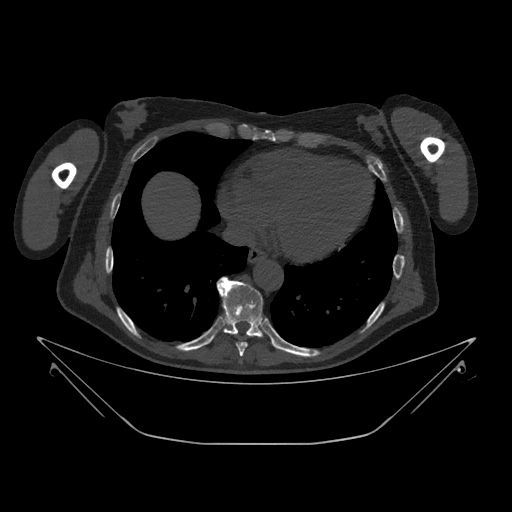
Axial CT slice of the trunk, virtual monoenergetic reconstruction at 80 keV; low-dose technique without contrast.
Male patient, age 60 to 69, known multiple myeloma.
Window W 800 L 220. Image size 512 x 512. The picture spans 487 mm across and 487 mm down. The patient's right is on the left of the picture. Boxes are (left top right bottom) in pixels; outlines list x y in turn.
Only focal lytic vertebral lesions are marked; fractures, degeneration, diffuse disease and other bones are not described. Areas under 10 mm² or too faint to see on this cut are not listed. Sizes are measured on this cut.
Thoracic spine.
Levels in the slice: T9 and T10.
The vertebra's cross-section is at (218 277 262 336).
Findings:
No lytic lesion is recorded on this cut.